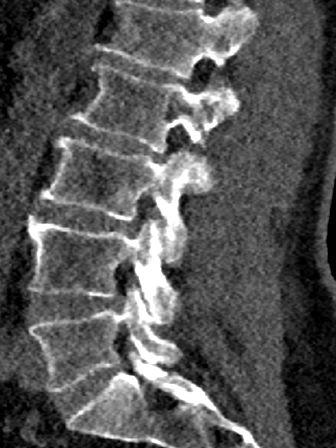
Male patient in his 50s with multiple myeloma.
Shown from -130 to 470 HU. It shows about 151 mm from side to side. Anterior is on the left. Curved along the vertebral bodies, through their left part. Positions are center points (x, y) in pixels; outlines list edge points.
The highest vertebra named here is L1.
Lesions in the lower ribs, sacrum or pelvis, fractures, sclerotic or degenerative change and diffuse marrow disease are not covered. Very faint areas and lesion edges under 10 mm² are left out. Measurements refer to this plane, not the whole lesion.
Sagittal CT reformat of the spine, standard (polyenergetic) image; non-contrast, dual-layer spectral CT.
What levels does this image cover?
The image shows L1 to L5.
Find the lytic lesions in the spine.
- 12 mm focal lytic lesion, at center (172, 110); mean about 50 HU.